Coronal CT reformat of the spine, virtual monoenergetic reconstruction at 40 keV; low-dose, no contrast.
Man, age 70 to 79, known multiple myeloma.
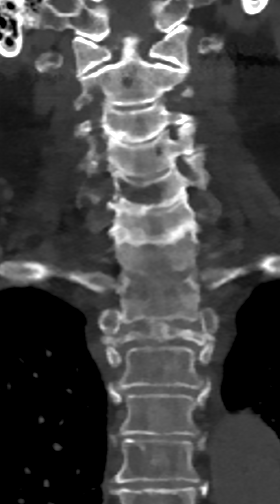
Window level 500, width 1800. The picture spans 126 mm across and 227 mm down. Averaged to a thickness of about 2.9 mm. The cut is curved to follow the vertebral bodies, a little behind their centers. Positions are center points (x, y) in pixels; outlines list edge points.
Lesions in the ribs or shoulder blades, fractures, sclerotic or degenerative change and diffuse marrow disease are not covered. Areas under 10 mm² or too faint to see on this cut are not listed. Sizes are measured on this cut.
The image shows C1 to T6.
Lesions:
- 6 x 4 mm lytic lesion, at center (127, 82).
- 20 x 10 mm lytic lesion, outline (119, 181) (124, 181) (132, 187) (148, 187) (157, 183) (162, 188) (162, 193) (160, 198) (154, 202) (132, 201) (122, 195).
- 14 x 7 mm lytic lesion, outline (130, 446) (137, 446) (140, 448) (142, 460) (140, 463) (139, 475) (135, 474) (128, 465) (128, 448).